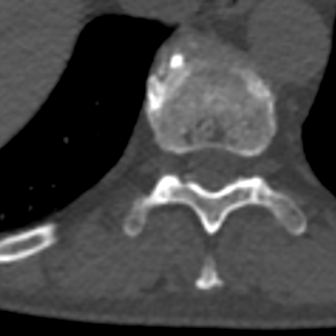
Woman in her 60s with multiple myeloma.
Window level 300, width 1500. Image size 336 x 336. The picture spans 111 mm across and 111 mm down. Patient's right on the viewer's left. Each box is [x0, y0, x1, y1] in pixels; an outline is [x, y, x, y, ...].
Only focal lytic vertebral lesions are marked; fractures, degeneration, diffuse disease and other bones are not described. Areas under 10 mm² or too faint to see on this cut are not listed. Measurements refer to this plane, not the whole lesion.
Axial CT of the spine, zoomed in, conventional image; non-contrast, dual-layer spectral CT.
Region: thoracic spine.
Vertebra: [122, 54, 306, 234].
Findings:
| Finding | Size | Location |
|---|---|---|
| focal lytic lesion | 5 x 2 mm | [185, 131, 192, 143] |
| focal lytic lesion | 6 x 4 mm | [210, 128, 226, 141] |